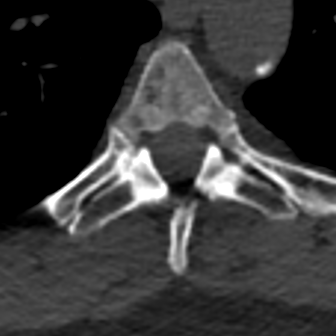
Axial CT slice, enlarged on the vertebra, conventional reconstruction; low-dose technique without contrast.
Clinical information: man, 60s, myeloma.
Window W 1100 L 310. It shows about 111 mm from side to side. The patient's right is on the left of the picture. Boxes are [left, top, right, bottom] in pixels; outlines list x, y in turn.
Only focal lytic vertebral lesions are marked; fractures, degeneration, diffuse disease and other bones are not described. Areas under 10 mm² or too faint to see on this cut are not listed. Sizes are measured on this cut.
The slice lies in the thoracic spine.
Levels in the slice: T4 and T5.
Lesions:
6 by 4 mm focal lytic lesion, in 2 parts (size of the first), [147, 86, 158, 103] and [151, 65, 164, 79].
Summary: one focal lytic lesion.